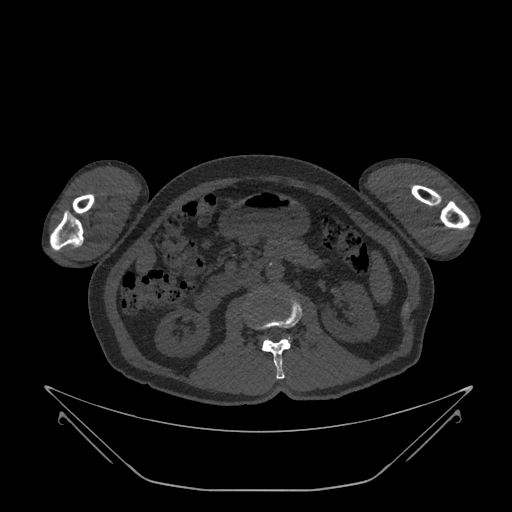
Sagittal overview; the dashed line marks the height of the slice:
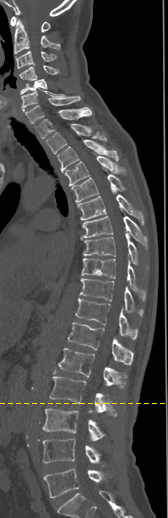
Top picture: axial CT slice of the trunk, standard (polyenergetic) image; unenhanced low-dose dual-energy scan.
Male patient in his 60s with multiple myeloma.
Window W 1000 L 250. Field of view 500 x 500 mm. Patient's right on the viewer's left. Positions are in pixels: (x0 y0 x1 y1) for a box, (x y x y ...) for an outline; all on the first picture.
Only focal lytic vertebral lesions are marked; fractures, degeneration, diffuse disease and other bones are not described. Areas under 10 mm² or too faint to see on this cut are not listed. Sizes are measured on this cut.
The slice passes through L2.
Vertebra: (262 303 301 378).
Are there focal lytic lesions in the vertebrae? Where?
No focal lytic lesion is marked on this image.